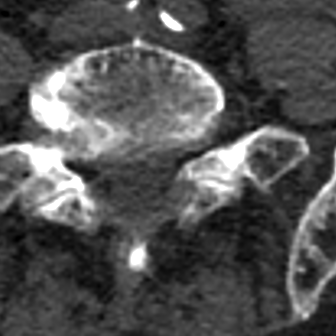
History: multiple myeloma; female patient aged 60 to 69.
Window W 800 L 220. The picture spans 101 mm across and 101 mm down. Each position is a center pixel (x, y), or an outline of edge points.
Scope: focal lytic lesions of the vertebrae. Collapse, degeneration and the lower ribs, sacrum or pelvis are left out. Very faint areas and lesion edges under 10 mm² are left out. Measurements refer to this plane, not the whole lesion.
Axial CT slice, enlarged on the vertebra, conventional image; low-dose technique without contrast.
Lumbar spine.
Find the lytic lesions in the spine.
Osteolytic lesion, 6 mm, at center (116, 62).